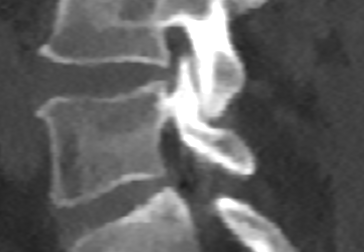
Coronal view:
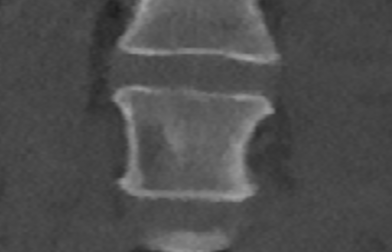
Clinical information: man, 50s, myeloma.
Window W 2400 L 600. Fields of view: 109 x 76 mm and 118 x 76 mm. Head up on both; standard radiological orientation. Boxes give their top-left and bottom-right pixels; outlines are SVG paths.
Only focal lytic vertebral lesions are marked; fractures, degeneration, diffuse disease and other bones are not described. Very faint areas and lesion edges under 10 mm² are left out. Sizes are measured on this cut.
Sagittal and coronal CT close-ups of one vertebra, monoenergetic 40 keV image; low-dose, no contrast.
The pictures show the lumbar spine.
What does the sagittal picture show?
Osteolytic lesion, 19 x 6 mm, at x1=60 y1=135 x2=81 y2=197.
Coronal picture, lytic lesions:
Osteolytic lesion, 20 x 10 mm, at x1=138 y1=124 x2=172 y2=189.
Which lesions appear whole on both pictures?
The lesion at x1=60 y1=135 x2=81 y2=197 (sagittal) is the one at x1=138 y1=124 x2=172 y2=189 (coronal): 6 mm front to back, 10 mm side to side, 20 mm tall.